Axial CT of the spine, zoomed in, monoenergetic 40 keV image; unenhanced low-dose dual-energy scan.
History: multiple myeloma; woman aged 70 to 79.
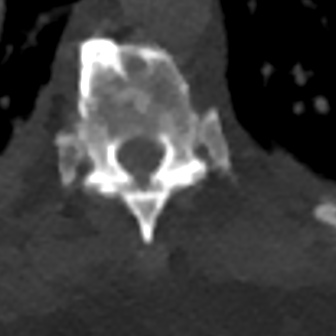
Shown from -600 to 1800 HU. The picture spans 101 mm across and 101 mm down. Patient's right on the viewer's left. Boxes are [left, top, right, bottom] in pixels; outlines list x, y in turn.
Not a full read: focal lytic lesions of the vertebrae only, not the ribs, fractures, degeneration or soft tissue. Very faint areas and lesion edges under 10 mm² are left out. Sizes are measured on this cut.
Thoracic spine.
The slice cuts parts of T9 and T10.
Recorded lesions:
- Lytic lesion, 12 x 7 mm, seen as 2 separate areas, of which the first was measured, [150, 75, 175, 108] and [176, 117, 188, 132].